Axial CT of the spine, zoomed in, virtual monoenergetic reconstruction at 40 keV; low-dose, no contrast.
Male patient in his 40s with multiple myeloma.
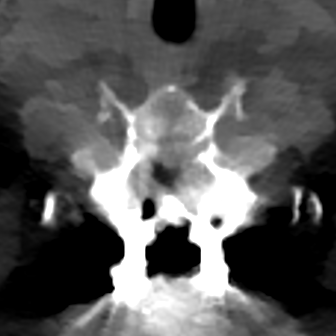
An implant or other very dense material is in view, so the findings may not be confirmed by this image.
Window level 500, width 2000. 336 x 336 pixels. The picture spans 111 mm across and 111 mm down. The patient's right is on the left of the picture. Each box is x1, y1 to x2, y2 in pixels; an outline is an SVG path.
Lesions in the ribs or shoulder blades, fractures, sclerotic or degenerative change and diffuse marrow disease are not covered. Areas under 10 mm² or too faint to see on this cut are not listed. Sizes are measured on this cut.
The slice lies in the cervical and thoracic spine.
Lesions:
No lytic lesion is recorded on this cut.